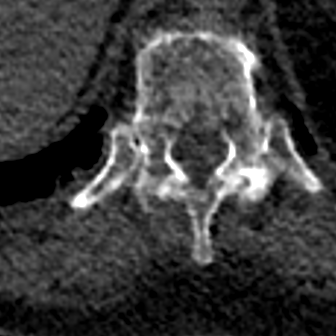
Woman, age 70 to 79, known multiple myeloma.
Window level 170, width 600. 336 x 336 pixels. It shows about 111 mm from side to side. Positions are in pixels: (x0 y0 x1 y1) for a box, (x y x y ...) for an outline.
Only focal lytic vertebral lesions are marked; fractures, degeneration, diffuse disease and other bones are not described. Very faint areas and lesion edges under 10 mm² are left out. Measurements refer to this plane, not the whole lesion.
Spine CT, axial close-up, standard (polyenergetic) image; low-dose, no contrast.
The slice lies in the thoracic spine.
Findings:
| Finding | Size | Location |
|---|---|---|
| focal osteolytic lesion | 8 by 6 mm | (148 154 169 177) |
| focal osteolytic lesion | 7 by 4 mm | (156 91 170 111) |
| focal osteolytic lesion | 6 by 5 mm | (225 113 243 130) |